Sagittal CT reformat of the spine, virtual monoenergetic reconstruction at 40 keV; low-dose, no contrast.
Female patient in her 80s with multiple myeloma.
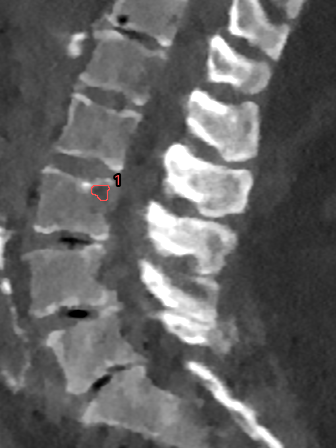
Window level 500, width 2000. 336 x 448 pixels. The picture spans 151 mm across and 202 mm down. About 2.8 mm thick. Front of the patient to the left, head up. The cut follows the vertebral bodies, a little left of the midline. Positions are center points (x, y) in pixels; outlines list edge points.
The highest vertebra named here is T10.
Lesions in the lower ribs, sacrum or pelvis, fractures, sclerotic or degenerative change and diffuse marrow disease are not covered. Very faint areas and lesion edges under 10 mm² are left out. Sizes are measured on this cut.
The image shows T10 to L5.
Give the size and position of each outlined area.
1. Osteolytic lesion, 8 x 6 mm, at center (100, 192).